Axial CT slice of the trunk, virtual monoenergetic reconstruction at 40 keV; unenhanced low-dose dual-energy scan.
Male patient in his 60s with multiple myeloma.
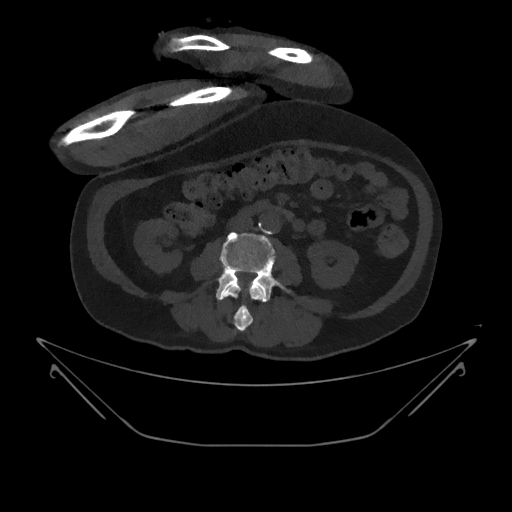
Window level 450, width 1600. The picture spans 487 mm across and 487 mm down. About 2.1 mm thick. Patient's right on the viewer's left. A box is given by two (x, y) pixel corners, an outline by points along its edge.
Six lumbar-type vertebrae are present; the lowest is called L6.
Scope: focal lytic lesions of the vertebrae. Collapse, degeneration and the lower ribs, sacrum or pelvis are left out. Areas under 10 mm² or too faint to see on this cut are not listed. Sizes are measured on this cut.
The slice lies in the lumbar spine.
Vertebra: (216, 233)-(289, 301).
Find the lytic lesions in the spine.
No focal lytic lesion is marked on this image.